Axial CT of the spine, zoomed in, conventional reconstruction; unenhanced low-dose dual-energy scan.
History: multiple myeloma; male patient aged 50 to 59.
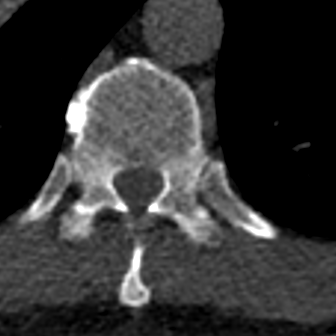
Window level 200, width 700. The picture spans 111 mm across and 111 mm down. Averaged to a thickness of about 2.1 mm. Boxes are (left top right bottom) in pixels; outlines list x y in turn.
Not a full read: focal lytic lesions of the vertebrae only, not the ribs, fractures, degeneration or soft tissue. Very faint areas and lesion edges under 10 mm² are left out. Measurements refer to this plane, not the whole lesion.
Region: thoracic spine.
Vertebra: (60 58 221 243).
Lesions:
- Focal osteolytic lesion, 15 by 8 mm, at (86 120 127 151); mean about 110 HU.